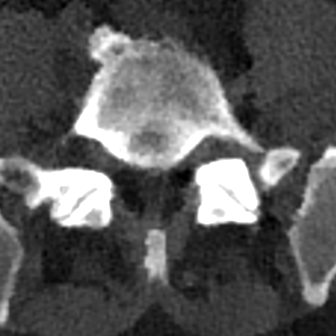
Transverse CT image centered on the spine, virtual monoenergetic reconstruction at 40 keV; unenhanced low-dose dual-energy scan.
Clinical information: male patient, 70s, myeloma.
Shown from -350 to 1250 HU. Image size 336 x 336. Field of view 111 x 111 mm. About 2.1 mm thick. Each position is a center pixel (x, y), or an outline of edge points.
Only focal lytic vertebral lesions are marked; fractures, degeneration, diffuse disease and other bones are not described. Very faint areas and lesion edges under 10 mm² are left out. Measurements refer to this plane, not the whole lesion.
Lumbar spine.
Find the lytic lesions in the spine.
No focal lytic lesion is marked on this image.